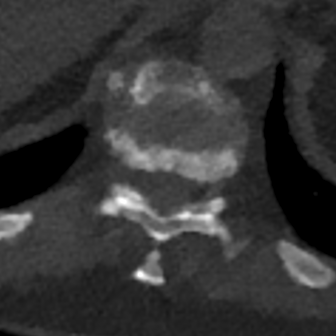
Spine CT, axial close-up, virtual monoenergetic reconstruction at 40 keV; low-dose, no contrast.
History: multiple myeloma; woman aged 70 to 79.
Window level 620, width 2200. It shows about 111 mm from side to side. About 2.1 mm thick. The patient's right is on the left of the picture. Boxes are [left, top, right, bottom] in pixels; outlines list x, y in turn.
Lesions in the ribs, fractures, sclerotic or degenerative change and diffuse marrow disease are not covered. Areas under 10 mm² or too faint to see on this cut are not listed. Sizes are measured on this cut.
Thoracic spine.
Recorded lesions:
No lytic lesion was outlined on this cut.